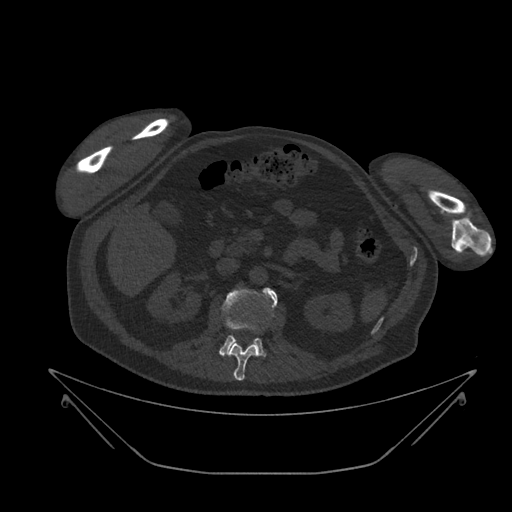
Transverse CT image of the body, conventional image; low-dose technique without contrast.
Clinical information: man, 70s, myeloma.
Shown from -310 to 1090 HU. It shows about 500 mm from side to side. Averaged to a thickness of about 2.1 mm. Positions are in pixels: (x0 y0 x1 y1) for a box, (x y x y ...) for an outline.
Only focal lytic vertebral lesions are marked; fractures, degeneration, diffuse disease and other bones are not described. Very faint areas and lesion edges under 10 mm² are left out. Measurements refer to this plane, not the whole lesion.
The slice lies in the lumbar spine.
Spine lesions on this image:
No focal lytic lesion is marked on this image.